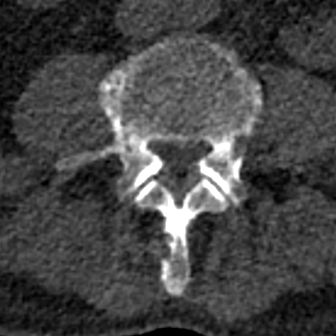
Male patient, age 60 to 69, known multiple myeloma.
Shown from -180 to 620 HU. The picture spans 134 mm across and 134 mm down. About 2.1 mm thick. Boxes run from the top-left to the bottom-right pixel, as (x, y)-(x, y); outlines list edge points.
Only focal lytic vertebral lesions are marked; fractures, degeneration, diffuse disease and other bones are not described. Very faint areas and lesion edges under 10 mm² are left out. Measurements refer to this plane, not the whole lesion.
Spine CT, axial close-up, conventional reconstruction; non-contrast, dual-layer spectral CT.
Lumbar spine.
Vertebra: (59, 36)-(260, 203).
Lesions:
No focal lytic lesion is marked on this image.